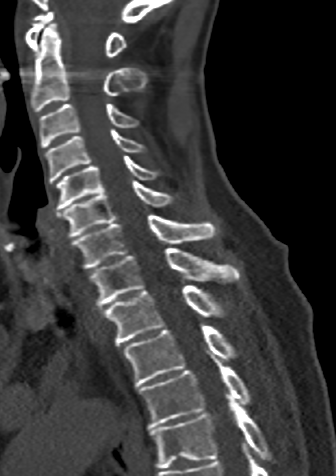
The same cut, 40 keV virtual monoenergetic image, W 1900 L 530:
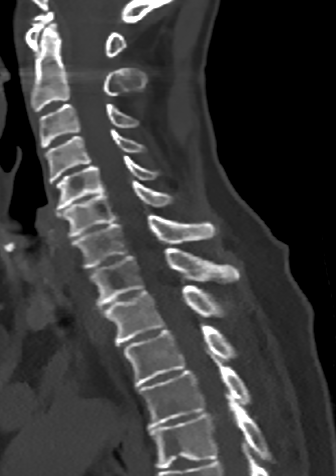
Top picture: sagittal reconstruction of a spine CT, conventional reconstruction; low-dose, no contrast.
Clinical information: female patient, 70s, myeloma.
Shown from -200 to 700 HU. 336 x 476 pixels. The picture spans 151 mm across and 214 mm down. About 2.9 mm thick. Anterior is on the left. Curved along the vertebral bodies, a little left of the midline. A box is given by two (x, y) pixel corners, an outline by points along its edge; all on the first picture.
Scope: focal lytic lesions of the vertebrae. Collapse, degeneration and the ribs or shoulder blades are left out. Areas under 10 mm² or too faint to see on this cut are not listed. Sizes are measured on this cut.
Vertebrae in view: C1 to T6.
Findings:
| Finding | Size | Location |
|---|---|---|
| lytic lesion | 5 by 4 mm | (109, 83)-(119, 91) |
| lytic lesion | 7 by 6 mm | (70, 176)-(84, 188) |
| lytic lesion | 8 by 4 mm | (96, 204)-(108, 218) |
| lytic lesion | 5 by 3 mm | (98, 240)-(109, 247) |
| lytic lesion | 8 by 6 mm | (109, 271)-(123, 288) |
| lytic lesion | 12 by 7 mm, attenuation near 60 HU | (163, 431)-(179, 456) |